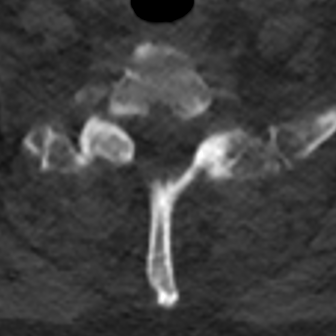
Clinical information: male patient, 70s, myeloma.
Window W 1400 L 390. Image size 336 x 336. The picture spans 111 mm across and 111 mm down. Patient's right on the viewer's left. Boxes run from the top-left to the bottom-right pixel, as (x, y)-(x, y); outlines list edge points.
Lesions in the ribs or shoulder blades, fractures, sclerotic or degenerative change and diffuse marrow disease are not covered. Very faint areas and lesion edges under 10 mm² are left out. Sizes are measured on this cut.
Axial CT slice, enlarged on the vertebra, conventional image; low-dose, no contrast.
The slice lies in the cervical and thoracic spine.
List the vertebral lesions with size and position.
No lytic lesion was outlined on this cut.